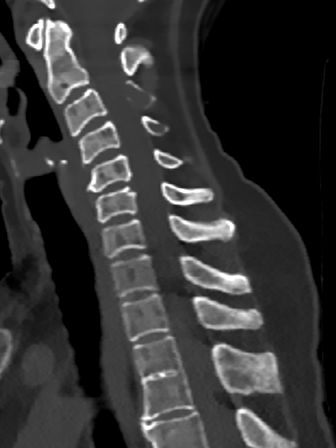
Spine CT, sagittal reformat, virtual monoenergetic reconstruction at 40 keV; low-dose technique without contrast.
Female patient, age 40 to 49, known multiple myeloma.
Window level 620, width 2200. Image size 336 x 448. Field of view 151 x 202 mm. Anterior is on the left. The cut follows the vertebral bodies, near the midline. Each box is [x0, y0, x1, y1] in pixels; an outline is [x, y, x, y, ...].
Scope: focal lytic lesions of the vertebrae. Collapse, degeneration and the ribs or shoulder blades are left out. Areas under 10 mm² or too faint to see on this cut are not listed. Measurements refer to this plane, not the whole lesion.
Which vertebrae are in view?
Vertebrae in view: C1 to T5.
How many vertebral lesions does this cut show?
Four lytic lesions.
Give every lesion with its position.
4 mm lytic lesion, at [102, 129, 110, 136].
5 mm lytic lesion, at [113, 162, 123, 172].
6 mm lytic lesion, at [115, 233, 125, 244].
6 mm lytic lesion, at [126, 269, 134, 281].